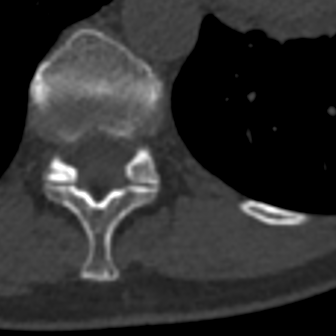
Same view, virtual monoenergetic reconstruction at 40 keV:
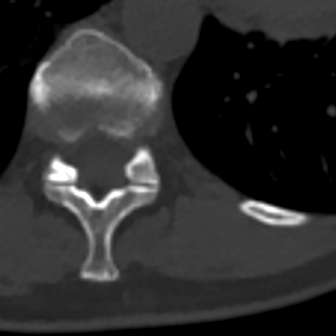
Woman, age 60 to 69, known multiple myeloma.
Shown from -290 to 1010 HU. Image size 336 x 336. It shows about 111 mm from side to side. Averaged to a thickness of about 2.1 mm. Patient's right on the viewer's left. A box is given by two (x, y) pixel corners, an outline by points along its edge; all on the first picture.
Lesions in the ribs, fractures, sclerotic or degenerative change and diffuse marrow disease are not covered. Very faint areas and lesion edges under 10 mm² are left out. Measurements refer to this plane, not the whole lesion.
First image: axial CT slice, enlarged on the vertebra, conventional image; low-dose, no contrast.
Region: thoracic spine.
The slice cuts parts of T11 and T12.
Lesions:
No focal lytic lesion is marked on this image.